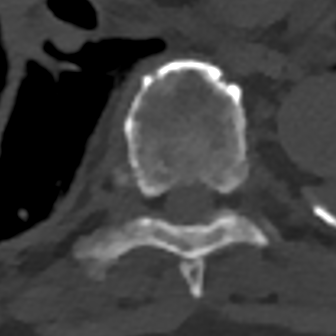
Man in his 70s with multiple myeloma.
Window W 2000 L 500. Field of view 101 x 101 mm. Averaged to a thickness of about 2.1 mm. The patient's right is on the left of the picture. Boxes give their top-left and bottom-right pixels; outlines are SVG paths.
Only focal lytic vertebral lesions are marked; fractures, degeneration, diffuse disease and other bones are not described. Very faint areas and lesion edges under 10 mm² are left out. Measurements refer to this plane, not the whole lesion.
Axial CT slice, enlarged on the vertebra, virtual monoenergetic reconstruction at 40 keV; non-contrast, dual-layer spectral CT.
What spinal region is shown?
The slice lies in the thoracic spine.
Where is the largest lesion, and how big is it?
No lytic lesion was outlined on this cut.